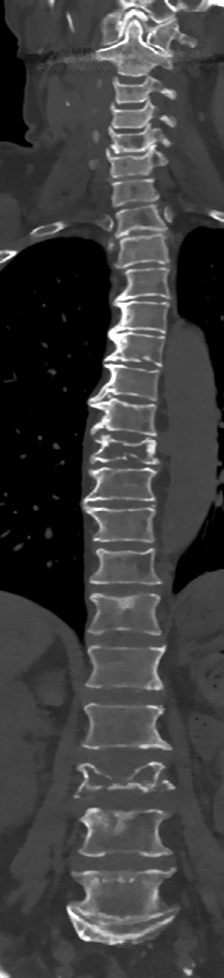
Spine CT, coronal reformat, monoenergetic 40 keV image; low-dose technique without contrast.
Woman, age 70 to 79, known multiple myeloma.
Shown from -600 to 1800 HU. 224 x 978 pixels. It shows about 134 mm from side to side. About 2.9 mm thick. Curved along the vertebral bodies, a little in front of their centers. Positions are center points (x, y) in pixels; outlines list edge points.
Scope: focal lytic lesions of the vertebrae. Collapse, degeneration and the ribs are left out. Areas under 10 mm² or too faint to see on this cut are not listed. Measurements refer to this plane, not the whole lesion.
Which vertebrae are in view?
The image shows C1 to L5.
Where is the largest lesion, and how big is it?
36 by 12 mm focal lytic lesion, in 3 parts (size of the first), outline (114, 763) (145, 764) (135, 767) (131, 771) (131, 776) (122, 775) (121, 780) (118, 782) (113, 780) (108, 784) (99, 784) (90, 781) (91, 775) (88, 773) (86, 769) (87, 768) (89, 771) (92, 770) (95, 774) (111, 780) (112, 777) (109, 774) (109, 769), center (143, 774) and center (90, 793).
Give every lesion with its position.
8 by 2 mm focal lytic lesion, at center (109, 29).
5 by 3 mm focal lytic lesion, at center (129, 90).
9 by 7 mm focal lytic lesion, at center (137, 140).
10 by 6 mm focal lytic lesion, at center (141, 219).
8 by 5 mm focal lytic lesion, at center (154, 354).
6 by 4 mm focal lytic lesion, at center (144, 426).
29 by 10 mm focal lytic lesion, at center (122, 451).
11 by 8 mm focal lytic lesion, at center (136, 478).
4 by 3 mm focal lytic lesion, at center (144, 524).
15 by 13 mm focal lytic lesion, at center (138, 565).
36 by 12 mm focal lytic lesion, in 3 parts (size of the first), outline (114, 763) (145, 764) (135, 767) (131, 771) (131, 776) (122, 775) (121, 780) (118, 782) (113, 780) (108, 784) (99, 784) (90, 781) (91, 775) (88, 773) (86, 769) (87, 768) (89, 771) (92, 770) (95, 774) (111, 780) (112, 777) (109, 774) (109, 769), center (143, 774) and center (90, 793).
17 by 11 mm focal lytic lesion, at center (138, 823).